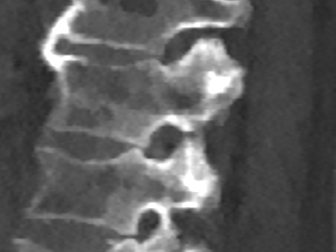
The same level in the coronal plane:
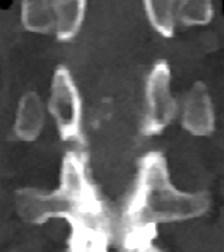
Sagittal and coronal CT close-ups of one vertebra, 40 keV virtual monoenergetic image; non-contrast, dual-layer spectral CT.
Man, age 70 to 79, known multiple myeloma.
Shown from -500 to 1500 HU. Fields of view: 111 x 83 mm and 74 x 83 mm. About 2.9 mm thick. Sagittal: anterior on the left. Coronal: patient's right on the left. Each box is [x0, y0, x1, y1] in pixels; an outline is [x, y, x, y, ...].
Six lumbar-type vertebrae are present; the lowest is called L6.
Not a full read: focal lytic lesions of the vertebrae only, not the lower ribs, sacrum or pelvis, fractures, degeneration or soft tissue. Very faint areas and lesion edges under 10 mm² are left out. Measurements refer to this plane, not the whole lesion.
Region: thoracic and lumbar spine.
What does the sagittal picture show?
- Partly shown osteolytic lesion, at [119, 0, 157, 16].
- 8 x 5 mm osteolytic lesion, at [168, 92, 191, 109].
- 6 x 3 mm osteolytic lesion, in 2 parts (size of the first), [55, 204, 72, 212] and [39, 197, 48, 209].
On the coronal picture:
6 x 4 mm osteolytic lesion, at [57, 103, 71, 118].
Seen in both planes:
The lesion at [168, 92, 191, 109] (sagittal) is the one at [57, 103, 71, 118] (coronal): 8 mm front to back, 5 mm side to side, 6 mm tall.